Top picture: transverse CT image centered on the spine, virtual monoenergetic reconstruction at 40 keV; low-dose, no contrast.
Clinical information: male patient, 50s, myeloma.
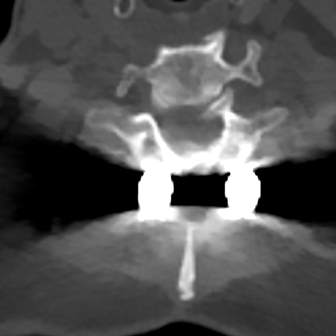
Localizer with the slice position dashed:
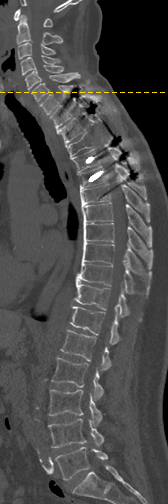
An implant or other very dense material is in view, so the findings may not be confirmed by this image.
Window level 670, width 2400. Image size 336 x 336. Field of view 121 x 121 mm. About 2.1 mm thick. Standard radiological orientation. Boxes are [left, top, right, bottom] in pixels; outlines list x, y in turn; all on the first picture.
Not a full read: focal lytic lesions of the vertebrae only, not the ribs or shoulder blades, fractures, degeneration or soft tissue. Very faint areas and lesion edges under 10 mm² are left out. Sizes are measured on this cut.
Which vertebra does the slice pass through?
The slice cuts parts of C6, C7 and T1.
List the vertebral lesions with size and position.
No focal lytic lesion is marked on this image.